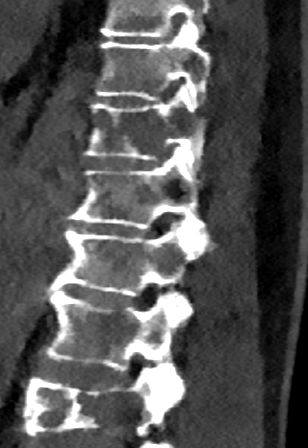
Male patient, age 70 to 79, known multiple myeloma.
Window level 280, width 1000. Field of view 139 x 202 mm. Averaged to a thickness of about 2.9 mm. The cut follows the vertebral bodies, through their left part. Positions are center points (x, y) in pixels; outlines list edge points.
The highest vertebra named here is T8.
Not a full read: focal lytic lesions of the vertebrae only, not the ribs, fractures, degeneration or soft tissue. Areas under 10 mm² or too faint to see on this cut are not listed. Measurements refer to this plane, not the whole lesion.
Sagittal CT reformat of the spine, monoenergetic 40 keV image; low-dose, no contrast.
The image shows T8 to L2.
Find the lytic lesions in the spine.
| Finding | Size | Location |
|---|---|---|
| focal osteolytic lesion | 23 mm | center (136, 20) |
| focal osteolytic lesion | 42 mm | outline (180, 107) (184, 107) (189, 116) (187, 133) (168, 136) (163, 141) (161, 155) (141, 153) (132, 146) (126, 134) (115, 143) (113, 149) (106, 148) (103, 142) (105, 134) (99, 125) (99, 109) (107, 112) (115, 127) (121, 113) (152, 109) (167, 120) |
| focal osteolytic lesion | 10 mm | center (173, 189) |
| focal osteolytic lesion | 10 mm | center (122, 261) |
| focal osteolytic lesion | 20 mm | outline (113, 312) (119, 312) (123, 315) (124, 324) (126, 326) (136, 326) (137, 330) (133, 334) (124, 335) (122, 341) (119, 343) (111, 342) (109, 344) (109, 352) (104, 354) (101, 351) (103, 340) (101, 338) (101, 320) (99, 315) (111, 315) |
| focal osteolytic lesion | 23 mm | in 2 parts (size of the first), outline (119, 390) (127, 393) (128, 398) (117, 412) (113, 428) (99, 429) (94, 417) (82, 412) (77, 397) (81, 392) (95, 397) (102, 393) and center (55, 408) |